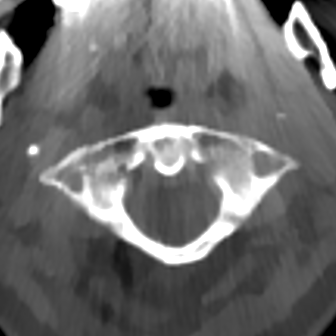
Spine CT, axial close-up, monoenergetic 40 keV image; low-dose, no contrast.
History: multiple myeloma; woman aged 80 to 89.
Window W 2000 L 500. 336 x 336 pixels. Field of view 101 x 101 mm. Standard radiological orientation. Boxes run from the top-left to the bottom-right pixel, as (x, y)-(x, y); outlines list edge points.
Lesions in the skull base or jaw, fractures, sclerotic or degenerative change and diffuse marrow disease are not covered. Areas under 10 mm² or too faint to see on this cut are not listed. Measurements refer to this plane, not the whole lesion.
Levels in the slice: C1 and C2.
Vertebra: (39, 123)-(297, 265).
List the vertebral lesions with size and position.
No lytic lesion was outlined on this cut.